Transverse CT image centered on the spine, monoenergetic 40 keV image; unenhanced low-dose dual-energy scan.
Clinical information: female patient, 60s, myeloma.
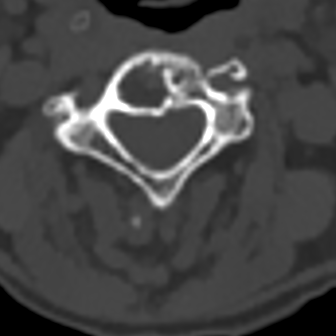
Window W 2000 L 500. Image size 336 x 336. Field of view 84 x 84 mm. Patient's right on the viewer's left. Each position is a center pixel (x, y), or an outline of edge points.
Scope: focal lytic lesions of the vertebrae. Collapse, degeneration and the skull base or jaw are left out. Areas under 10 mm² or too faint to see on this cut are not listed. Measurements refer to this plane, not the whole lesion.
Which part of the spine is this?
Cervical spine.
The slice passes through C3.
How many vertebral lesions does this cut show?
One lytic lesion.
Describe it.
- 12 by 10 mm lytic lesion, outline (143, 65) (157, 69) (163, 79) (167, 92) (156, 107) (131, 103) (121, 93) (122, 81).